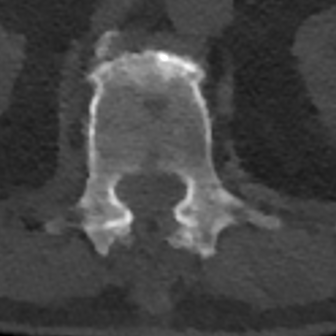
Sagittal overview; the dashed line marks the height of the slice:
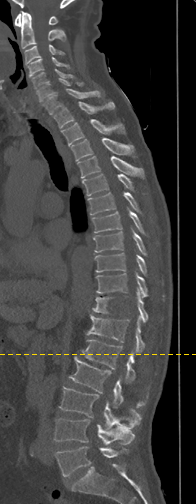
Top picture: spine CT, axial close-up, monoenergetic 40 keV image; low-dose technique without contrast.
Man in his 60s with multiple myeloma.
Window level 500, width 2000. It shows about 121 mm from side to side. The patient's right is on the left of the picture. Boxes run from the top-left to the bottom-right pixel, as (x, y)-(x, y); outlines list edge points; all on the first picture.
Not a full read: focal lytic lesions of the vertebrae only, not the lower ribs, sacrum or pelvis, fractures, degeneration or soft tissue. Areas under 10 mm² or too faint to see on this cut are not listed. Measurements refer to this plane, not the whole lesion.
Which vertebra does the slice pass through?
The slice cuts parts of T12 and L1.
The vertebra's cross-section is at (47, 48)-(278, 256).
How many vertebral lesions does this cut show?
One lytic lesion.
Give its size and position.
1.0 x 0.8 cm lytic lesion, outline (158, 97) (167, 103) (167, 108) (162, 111) (164, 121) (153, 120) (144, 116) (148, 111) (144, 103).